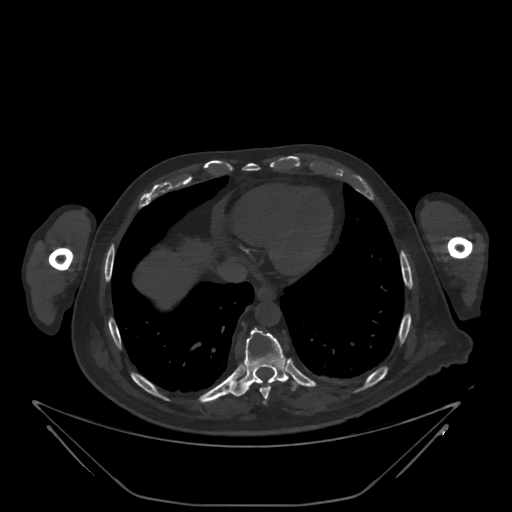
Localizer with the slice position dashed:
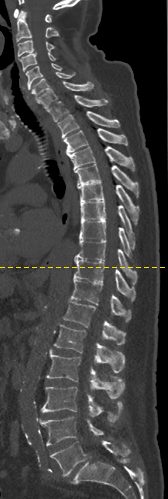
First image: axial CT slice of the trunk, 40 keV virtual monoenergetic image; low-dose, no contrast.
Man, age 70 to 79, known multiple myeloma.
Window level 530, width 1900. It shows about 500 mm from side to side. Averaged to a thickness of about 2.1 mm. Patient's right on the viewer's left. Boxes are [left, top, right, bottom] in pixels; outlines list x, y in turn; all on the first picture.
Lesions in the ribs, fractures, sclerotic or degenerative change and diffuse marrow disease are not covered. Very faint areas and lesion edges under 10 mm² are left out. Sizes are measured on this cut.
Levels in the slice: T9 and T10.
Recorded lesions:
[{"label": "osteolytic lesion", "size": "26 x 24 mm", "location": "outline [254, 333, 259, 333, 262, 336, 266, 336, 270, 340, 270, 346, 272, 348, 273, 347, 273, 351, 271, 352, 270, 350, 264, 356, 260, 357, 255, 355, 250, 356, 248, 346, 249, 341, 253, 337]"}]